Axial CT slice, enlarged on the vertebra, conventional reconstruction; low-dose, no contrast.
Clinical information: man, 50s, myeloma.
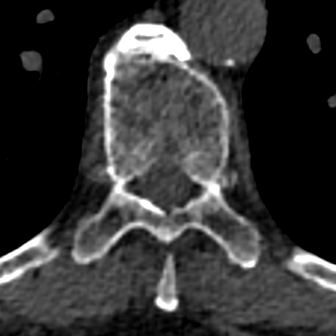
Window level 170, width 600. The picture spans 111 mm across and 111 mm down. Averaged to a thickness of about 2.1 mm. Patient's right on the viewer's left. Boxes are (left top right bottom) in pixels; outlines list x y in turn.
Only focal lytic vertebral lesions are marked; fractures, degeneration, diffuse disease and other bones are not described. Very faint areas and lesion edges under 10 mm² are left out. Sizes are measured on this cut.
Region: thoracic spine.
The slice cuts parts of T9, T10 and T11.
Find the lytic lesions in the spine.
12 x 7 mm focal osteolytic lesion, outline (133 107 140 118 144 117 151 122 152 126 148 129 146 136 136 128 126 127 122 123 125 109). 8 x 4 mm focal osteolytic lesion, at (140 70 159 87). Focal osteolytic lesion, 4 x 4 mm, at (190 94 201 105).
Summary: three focal osteolytic lesions. Largest: 12 x 7 mm.